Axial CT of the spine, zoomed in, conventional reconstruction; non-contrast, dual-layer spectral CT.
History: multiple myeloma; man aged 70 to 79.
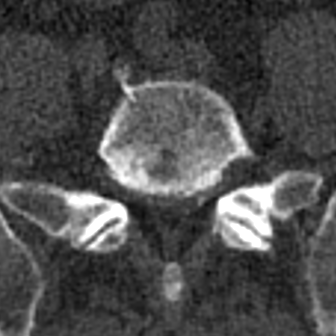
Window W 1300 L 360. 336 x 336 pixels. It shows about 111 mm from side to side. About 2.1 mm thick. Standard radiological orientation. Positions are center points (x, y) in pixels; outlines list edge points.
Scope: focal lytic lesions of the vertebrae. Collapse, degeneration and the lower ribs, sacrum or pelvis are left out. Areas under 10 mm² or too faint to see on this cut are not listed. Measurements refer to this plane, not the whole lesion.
Region: lumbar spine.
This is L5.
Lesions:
No focal lytic lesion is marked on this image.